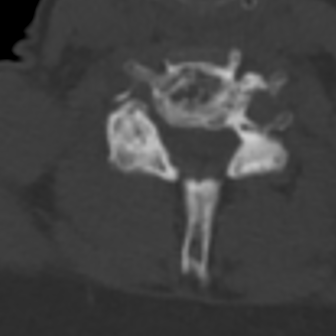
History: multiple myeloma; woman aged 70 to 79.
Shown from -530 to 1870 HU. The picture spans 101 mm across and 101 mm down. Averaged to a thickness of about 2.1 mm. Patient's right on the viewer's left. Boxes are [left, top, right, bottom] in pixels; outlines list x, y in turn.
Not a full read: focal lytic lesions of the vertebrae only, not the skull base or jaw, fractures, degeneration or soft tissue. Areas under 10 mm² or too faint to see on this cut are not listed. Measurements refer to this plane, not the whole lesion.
Axial CT slice, enlarged on the vertebra, conventional reconstruction; unenhanced low-dose dual-energy scan.
The slice lies in the cervical spine.
Levels in the slice: C5, C6 and C7.
Recorded lesions:
1.6 x 0.8 cm lytic lesion, outline [200, 72, 209, 78, 220, 80, 216, 90, 212, 91, 204, 102, 198, 97, 174, 100, 173, 95, 183, 89, 187, 90, 198, 80].
In all, one lytic lesion on this image.